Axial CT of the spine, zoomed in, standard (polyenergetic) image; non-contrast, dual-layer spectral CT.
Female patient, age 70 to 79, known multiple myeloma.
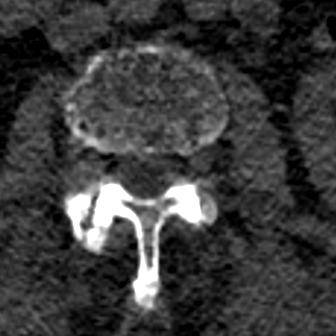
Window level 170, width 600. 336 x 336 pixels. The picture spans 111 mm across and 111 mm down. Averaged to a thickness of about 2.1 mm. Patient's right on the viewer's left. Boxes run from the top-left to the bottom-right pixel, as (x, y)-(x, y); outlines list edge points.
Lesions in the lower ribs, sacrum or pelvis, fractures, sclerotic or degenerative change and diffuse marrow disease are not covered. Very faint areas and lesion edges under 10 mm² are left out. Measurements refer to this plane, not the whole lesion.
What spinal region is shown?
The slice lies in the lumbar spine.
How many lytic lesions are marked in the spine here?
One focal lytic lesion.
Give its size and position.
10 x 9 mm focal lytic lesion, at (159, 77)-(187, 106).